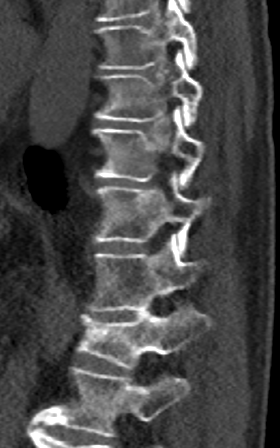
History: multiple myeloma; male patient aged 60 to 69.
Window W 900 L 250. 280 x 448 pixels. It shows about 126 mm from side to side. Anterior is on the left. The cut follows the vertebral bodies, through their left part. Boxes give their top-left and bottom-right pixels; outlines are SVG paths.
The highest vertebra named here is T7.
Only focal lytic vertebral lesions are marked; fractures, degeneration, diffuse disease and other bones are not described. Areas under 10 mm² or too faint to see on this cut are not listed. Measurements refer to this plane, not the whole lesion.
Sagittal reconstruction of a spine CT, standard (polyenergetic) image; non-contrast, dual-layer spectral CT.
Vertebrae in view: T7 to L3.
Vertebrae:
T7: x1=97 y1=0 x2=190 y2=20
T8: x1=98 y1=0 x2=196 y2=68
T9: x1=96 y1=54 x2=202 y2=125
T10: x1=93 y1=109 x2=200 y2=186
T11: x1=94 y1=175 x2=211 y2=254
T12: x1=87 y1=235 x2=202 y2=311
L1: x1=77 y1=307 x2=211 y2=368
L2: x1=32 y1=367 x2=187 y2=436
L3: x1=28 y1=429 x2=161 y2=447
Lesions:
No lytic lesion was outlined on this cut.